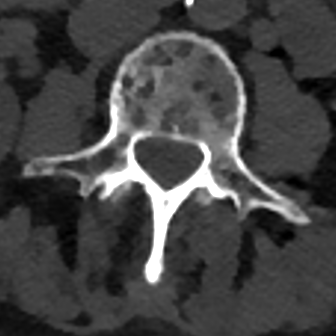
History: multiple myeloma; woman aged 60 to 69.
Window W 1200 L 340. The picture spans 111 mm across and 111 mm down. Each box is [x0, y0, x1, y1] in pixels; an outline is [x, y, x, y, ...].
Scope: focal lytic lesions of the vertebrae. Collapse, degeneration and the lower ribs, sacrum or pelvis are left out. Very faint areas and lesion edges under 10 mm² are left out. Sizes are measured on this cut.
Transverse CT image centered on the spine, monoenergetic 40 keV image; low-dose, no contrast.
The slice lies in the lumbar spine.
Vertebra: [24, 33, 304, 280].
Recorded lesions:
[{"label": "lytic lesion", "size": "7 x 5 mm", "location": "seen as 3 separate areas, of which the first was measured, [131, 107, 145, 127], [135, 81, 154, 97] and [122, 75, 133, 90]"},
{"label": "lytic lesion", "size": "14 x 12 mm", "location": "[161, 98, 198, 133]"},
{"label": "lytic lesion", "size": "6 x 5 mm", "location": "[176, 42, 192, 58]"}]